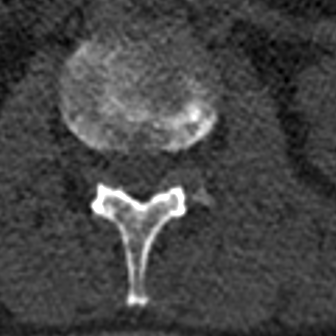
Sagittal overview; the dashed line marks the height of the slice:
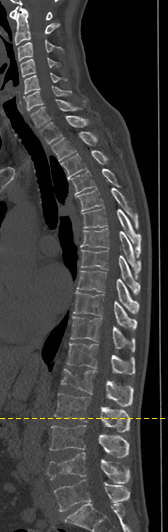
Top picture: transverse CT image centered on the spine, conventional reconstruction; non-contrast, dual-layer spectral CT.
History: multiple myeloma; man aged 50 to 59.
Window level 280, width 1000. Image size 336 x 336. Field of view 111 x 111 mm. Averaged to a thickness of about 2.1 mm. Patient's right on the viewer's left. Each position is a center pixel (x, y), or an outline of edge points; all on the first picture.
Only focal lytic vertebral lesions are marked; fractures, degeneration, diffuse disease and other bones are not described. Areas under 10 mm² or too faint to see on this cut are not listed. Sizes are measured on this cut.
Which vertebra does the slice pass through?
The slice passes through L2.
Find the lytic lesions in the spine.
- Focal lytic lesion, 0.9 x 0.8 cm, at center (138, 143).